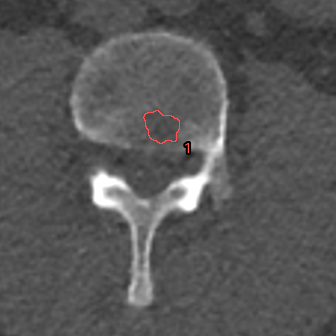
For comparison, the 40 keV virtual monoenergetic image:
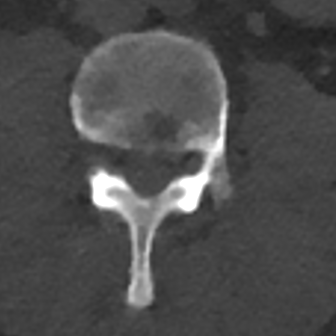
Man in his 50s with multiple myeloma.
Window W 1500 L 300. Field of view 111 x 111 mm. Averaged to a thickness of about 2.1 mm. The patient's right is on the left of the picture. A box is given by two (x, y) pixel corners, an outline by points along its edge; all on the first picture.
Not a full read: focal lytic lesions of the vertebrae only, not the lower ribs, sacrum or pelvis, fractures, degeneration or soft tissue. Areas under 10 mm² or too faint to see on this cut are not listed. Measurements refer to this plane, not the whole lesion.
First image: axial CT slice, enlarged on the vertebra, standard (polyenergetic) image; non-contrast, dual-layer spectral CT.
Lumbar spine.
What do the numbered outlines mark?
1. Focal lytic lesion, 13 mm, at (144, 111)-(178, 142).